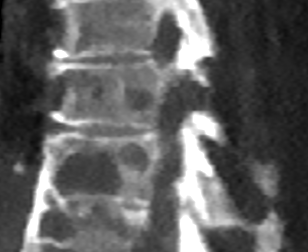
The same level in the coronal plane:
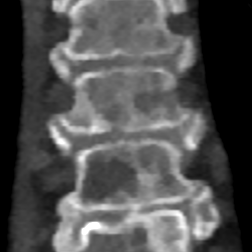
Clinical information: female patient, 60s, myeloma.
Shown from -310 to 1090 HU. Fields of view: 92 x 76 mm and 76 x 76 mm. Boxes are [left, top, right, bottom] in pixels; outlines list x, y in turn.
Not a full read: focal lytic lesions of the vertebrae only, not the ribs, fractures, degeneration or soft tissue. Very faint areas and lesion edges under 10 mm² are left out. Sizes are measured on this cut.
Spine CT, one level in sagittal and coronal reformats, 40 keV virtual monoenergetic image; low-dose technique without contrast.
Thoracic spine.
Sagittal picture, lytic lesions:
9 mm lytic lesion, at [124, 87, 153, 110]. Lytic lesion, 20 mm, seen as 2 separate areas, of which the first was measured, [56, 151, 120, 194] and [131, 144, 146, 162]. 11 mm lytic lesion, at [40, 211, 74, 240]. 13 mm lytic lesion, at [102, 219, 142, 238].
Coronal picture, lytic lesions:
13 mm lytic lesion, at [134, 88, 175, 113]. Lytic lesion, 18 mm, seen as 2 separate areas, of which the first was measured, [82, 156, 136, 201] and [141, 146, 153, 163]. Partly visible lytic lesion, at [85, 234, 114, 251]. Lytic lesion, 6 mm, at [131, 228, 146, 245].
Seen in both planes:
The lesion at [124, 87, 153, 110] (sagittal) is the one at [134, 88, 175, 113] (coronal): 9 mm front to back, 12 mm side to side, 8 mm tall.
The lesion at [102, 219, 142, 238] (sagittal) is the one at [131, 228, 146, 245] (coronal): 12 mm front to back, 5 mm side to side, 6 mm tall.